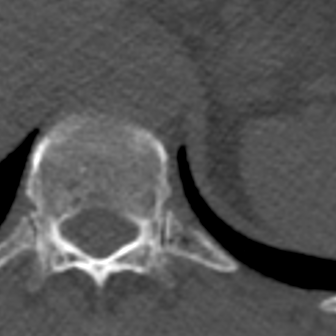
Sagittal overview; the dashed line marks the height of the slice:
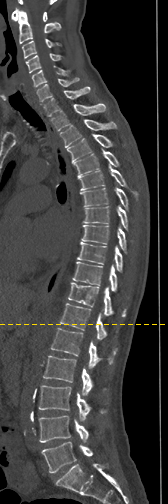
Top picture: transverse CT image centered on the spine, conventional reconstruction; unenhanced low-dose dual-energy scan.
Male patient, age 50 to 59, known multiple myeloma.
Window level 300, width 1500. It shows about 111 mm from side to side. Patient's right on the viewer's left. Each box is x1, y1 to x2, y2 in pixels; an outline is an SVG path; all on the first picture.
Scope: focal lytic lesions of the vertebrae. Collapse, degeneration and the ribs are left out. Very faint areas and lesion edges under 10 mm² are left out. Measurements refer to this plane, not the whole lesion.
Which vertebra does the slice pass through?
Level: T12.
Vertebra: x1=25 y1=119 x2=171 y2=288.
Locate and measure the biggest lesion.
- Focal lytic lesion, 0.6 x 0.3 cm, at x1=144 y1=192 x2=154 y2=208.